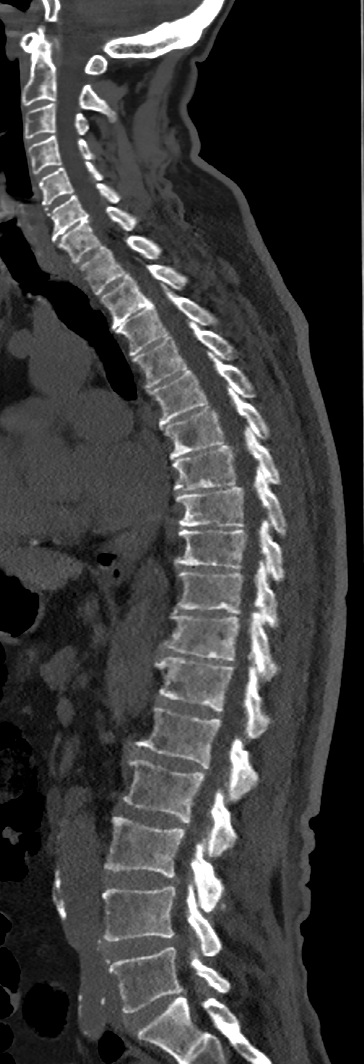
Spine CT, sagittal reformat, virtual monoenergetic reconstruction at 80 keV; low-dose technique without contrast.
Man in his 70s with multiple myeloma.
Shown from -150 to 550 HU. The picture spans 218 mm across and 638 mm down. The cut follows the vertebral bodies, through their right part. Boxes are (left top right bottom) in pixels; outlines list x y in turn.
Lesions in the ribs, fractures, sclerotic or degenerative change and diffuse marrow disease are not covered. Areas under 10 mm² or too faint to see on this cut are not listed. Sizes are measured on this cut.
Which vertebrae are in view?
Vertebrae in view: C1 to L5.
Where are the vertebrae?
C1: (21 30 106 74); C2: (21 33 116 121); C3: (24 103 88 137); C4: (29 136 92 172); C5: (39 162 101 209); C6: (48 183 119 240); C7: (59 207 135 261); T1: (81 236 160 293); T2: (101 265 187 327); T3: (117 293 213 353); T4: (133 324 234 387); T5: (150 353 254 425); T6: (163 389 267 458); T7: (174 429 279 488); T8: (177 469 285 535); T9: (176 520 283 582); T10: (177 563 277 626); T11: (164 613 277 680); T12: (156 657 269 738); L1: (141 708 257 799); L2: (123 742 235 855); L3: (104 817 222 911); L4: (102 886 220 955); L5: (109 948 228 1012)
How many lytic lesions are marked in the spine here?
13 focal osteolytic lesions.
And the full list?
- Focal osteolytic lesion, 20 x 7 mm, at (26 70 43 99).
- Focal osteolytic lesion, 15 x 8 mm, at (29 111 42 133).
- Focal osteolytic lesion, 5 x 4 mm, at (35 160 41 167).
- Focal osteolytic lesion, 7 x 4 mm, at (111 293 119 303).
- Focal osteolytic lesion, 4 x 3 mm, at (117 310 122 314).
- Focal osteolytic lesion, 12 x 9 mm, at (182 429 196 445).
- Focal osteolytic lesion, 6 x 3 mm, at (185 464 190 472).
- Focal osteolytic lesion, 6 x 3 mm, seen as 2 separate areas, of which the first was measured, (200 497 205 504) and (200 506 205 512).
- Focal osteolytic lesion, 5 x 4 mm, at (220 515 226 522).
- Focal osteolytic lesion, 9 x 8 mm, at (190 534 202 546).
- Focal osteolytic lesion, 6 x 4 mm, at (218 557 225 563).
- Focal osteolytic lesion, 5 x 4 mm, at (224 535 230 542).
- Focal osteolytic lesion, 9 x 6 mm, at (169 682 182 692).